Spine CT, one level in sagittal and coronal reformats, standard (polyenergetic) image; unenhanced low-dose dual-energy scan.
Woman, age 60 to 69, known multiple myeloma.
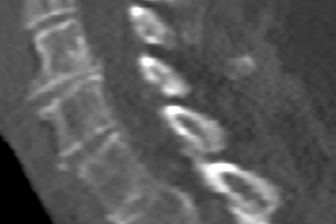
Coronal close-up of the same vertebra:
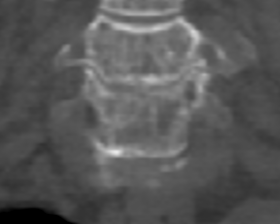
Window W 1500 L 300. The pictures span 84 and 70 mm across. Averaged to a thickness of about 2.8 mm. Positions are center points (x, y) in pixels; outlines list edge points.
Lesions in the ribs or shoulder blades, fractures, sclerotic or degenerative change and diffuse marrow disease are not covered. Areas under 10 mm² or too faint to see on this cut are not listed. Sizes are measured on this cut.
Region: cervical and thoracic spine.
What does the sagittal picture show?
Focal osteolytic lesion, 0.9 x 0.4 cm, at center (72, 118). Focal osteolytic lesion, 0.7 x 0.5 cm, at center (170, 203).
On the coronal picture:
Focal osteolytic lesion, 0.9 x 0.5 cm, at center (168, 118).
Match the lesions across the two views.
Sagittal center (72, 118) matches coronal center (168, 118); AP 5 mm, transverse 6 mm, craniocaudal 9 mm.